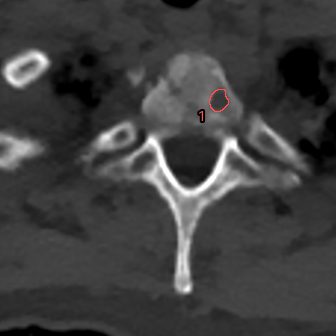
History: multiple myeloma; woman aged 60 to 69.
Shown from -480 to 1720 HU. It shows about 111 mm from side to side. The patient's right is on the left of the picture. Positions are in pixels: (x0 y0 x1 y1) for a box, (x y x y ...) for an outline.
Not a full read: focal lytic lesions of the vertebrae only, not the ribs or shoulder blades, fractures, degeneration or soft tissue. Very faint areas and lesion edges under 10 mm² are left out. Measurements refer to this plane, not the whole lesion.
Spine CT, axial close-up, monoenergetic 40 keV image; unenhanced low-dose dual-energy scan.
Region: thoracic spine.
The slice cuts parts of T1 and T2.
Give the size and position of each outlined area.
1. 7 x 6 mm lytic lesion, at (210 90 227 110).